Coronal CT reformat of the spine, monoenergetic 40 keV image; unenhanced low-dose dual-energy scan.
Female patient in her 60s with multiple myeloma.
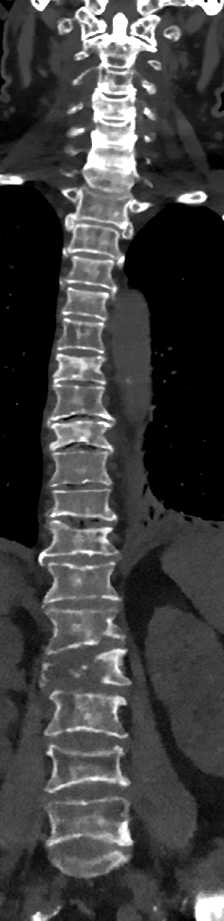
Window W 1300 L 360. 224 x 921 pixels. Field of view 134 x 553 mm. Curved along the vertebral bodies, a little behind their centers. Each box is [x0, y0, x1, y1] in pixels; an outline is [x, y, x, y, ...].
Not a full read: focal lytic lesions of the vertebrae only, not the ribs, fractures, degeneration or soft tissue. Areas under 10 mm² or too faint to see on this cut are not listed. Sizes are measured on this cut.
Levels shown: C1 to L5.
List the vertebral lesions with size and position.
[{"label": "focal osteolytic lesion", "size": "1.0 x 0.5 cm", "location": "[108, 57, 123, 65]"},
{"label": "focal osteolytic lesion", "size": "0.5 x 0.3 cm", "location": "[102, 68, 106, 76]"},
{"label": "focal osteolytic lesion", "size": "0.7 x 0.5 cm", "location": "[115, 76, 125, 84]"},
{"label": "focal osteolytic lesion", "size": "1.0 x 0.6 cm", "location": "[96, 267, 106, 281]"},
{"label": "focal osteolytic lesion", "size": "1.0 x 0.5 cm", "location": "[68, 325, 75, 341]"},
{"label": "focal osteolytic lesion", "size": "1.1 x 0.5 cm", "location": "[84, 369, 101, 376]"},
{"label": "focal osteolytic lesion", "size": "1.0 x 0.7 cm", "location": "[84, 395, 96, 409]"},
{"label": "focal osteolytic lesion", "size": "1.4 x 0.9 cm", "location": "seen as 2 separate areas, of which the first was measured, [59, 694, 74, 714] and [60, 716, 66, 728]"},
{"label": "focal osteolytic lesion", "size": "0.9 x 0.5 cm", "location": "[107, 758, 114, 772]"},
{"label": "focal osteolytic lesion", "size": "1.4 x 1.1 cm", "location": "[104, 803, 123, 821]"}]